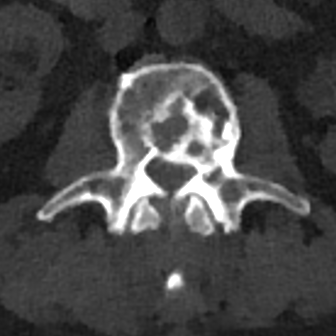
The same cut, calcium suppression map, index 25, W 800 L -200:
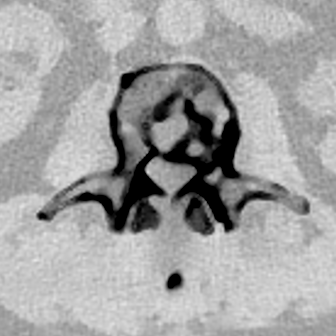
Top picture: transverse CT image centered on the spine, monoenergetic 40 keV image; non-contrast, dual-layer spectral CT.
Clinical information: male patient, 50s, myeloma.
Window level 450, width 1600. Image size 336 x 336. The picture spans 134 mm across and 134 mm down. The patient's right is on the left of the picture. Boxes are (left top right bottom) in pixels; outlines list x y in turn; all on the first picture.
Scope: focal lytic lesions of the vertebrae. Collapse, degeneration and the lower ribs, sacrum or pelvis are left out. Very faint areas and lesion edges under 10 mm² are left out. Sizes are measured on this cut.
The slice lies in the lumbar spine.
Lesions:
| Label | Size on this cut | Position |
|---|---|---|
| osteolytic lesion | 5 x 3 mm | (122 123 133 131) |
| osteolytic lesion | 20 x 12 mm | seen as 3 separate areas, of which the first was measured, outline (178 104 180 114 187 121 187 127 176 137 175 141 162 151 154 143 151 135 151 124 162 122 172 117 173 111), outline (201 91 211 91 228 113 228 116 223 120 218 135 215 133 215 123 217 121 215 112 209 108 202 112 195 106 195 97) and (188 142 203 153) |
| osteolytic lesion | 9 x 7 mm | seen as 2 separate areas, of which the first was measured, outline (226 181 234 181 236 183 236 187 240 191 238 199 227 201 222 196 222 187) and (208 169 221 183) |